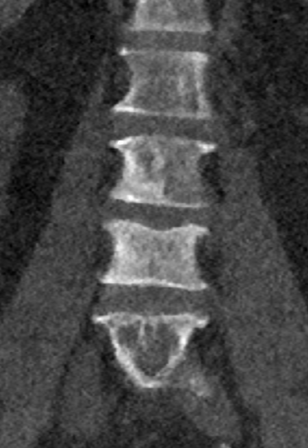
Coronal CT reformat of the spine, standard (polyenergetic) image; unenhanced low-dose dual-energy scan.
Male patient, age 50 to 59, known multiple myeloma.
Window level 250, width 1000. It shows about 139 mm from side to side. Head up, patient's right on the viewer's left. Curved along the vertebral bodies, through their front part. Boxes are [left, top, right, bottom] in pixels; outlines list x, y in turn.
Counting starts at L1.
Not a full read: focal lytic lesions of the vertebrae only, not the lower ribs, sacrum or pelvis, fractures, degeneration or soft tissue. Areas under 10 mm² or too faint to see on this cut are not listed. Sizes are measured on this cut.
The image shows L1 to L5.
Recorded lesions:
Lytic lesion, 5 mm, at [190, 102, 198, 112]. 10 mm lytic lesion, at [136, 150, 152, 172]. 8 mm lytic lesion, at [164, 177, 175, 194]. Lytic lesion, 24 mm, in 2 parts (size of the first), outline [163, 325, 167, 327, 174, 337, 176, 347, 168, 353, 165, 363, 150, 377, 145, 375, 136, 366, 134, 357, 140, 354, 139, 349, 145, 352, 156, 340, 162, 339, 158, 334, 158, 328] and [119, 325, 137, 347].
Total: four lytic lesions. Largest: 24 mm.